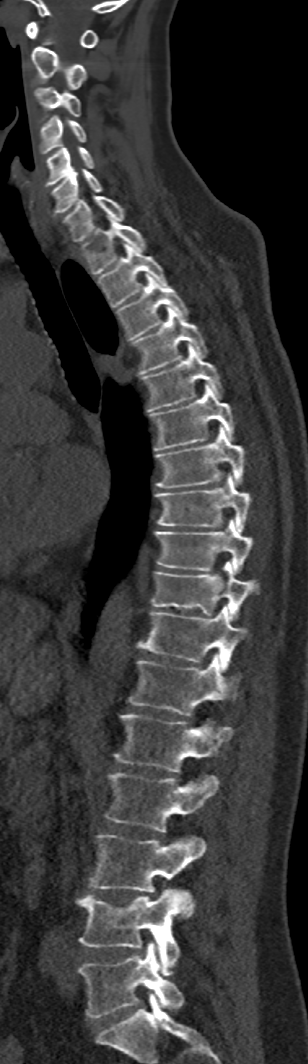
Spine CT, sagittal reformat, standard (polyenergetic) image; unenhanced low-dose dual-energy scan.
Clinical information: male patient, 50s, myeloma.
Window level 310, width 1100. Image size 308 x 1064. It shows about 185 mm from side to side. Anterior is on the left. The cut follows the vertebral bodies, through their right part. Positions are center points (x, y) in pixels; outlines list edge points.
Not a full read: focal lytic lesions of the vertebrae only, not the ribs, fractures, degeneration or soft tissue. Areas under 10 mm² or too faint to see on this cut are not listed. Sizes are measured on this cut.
Vertebrae in view: C1 to L5.
Recorded lesions:
Osteolytic lesion, 0.8 x 0.6 cm, at center (47, 66). 1.3 x 1.0 cm osteolytic lesion, at center (95, 243). Osteolytic lesion, 0.5 x 0.4 cm, at center (184, 374). Osteolytic lesion, 0.5 x 0.3 cm, at center (240, 544). 0.7 x 0.5 cm osteolytic lesion, at center (236, 589). 0.9 x 0.6 cm osteolytic lesion, at center (133, 862). Osteolytic lesion, 1.5 x 0.7 cm, at center (98, 992).
Summary: seven osteolytic lesions. Largest: 1.5 x 0.7 cm.